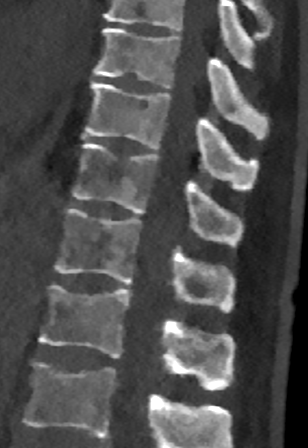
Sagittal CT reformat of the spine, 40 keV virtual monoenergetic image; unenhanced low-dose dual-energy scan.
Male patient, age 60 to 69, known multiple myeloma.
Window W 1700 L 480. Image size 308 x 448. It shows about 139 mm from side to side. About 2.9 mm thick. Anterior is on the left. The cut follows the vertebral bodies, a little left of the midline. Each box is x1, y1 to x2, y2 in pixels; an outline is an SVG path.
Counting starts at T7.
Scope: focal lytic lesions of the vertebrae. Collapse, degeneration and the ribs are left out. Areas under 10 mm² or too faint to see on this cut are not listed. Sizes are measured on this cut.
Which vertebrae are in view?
Vertebrae in view: T7 to L2.
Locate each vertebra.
T7: x1=241 y1=0 x2=271 y2=35
T8: x1=104 y1=0 x2=253 y2=66
T9: x1=94 y1=29 x2=266 y2=138
T10: x1=85 y1=84 x2=257 y2=189
T11: x1=72 y1=144 x2=243 y2=245
T12: x1=55 y1=209 x2=234 y2=313
L1: x1=40 y1=285 x2=234 y2=389
L2: x1=22 y1=363 x2=232 y2=447
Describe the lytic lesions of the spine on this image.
Osteolytic lesion, 6 x 5 mm, at x1=134 y1=2 x2=144 y2=15.
Osteolytic lesion, 7 x 4 mm, at x1=118 y1=37 x2=133 y2=46.
Osteolytic lesion, 5 x 4 mm, at x1=139 y1=100 x2=147 y2=109.
Osteolytic lesion, 11 x 8 mm, at x1=104 y1=161 x2=125 y2=184.
Osteolytic lesion, 12 x 7 mm, at x1=90 y1=231 x2=110 y2=252.
Osteolytic lesion, 8 x 6 mm, at x1=55 y1=304 x2=69 y2=318.